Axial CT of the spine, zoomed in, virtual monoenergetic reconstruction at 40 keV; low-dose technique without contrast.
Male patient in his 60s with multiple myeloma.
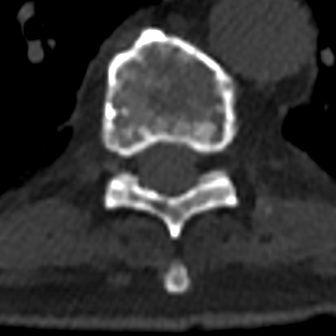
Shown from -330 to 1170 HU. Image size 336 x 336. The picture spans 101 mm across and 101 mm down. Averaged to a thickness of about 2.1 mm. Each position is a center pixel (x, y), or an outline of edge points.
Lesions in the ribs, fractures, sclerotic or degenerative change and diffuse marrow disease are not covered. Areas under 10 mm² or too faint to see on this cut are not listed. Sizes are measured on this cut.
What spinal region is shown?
Thoracic spine.
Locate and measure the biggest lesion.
- Osteolytic lesion, 29 x 20 mm, outline (153, 44) (162, 59) (175, 48) (176, 57) (184, 63) (199, 61) (211, 73) (212, 93) (220, 101) (205, 108) (203, 98) (198, 98) (194, 121) (185, 121) (182, 113) (179, 116) (176, 113) (155, 114) (151, 99) (161, 79) (155, 77) (152, 64) (147, 71) (142, 66) (132, 67) (132, 62) (140, 62).